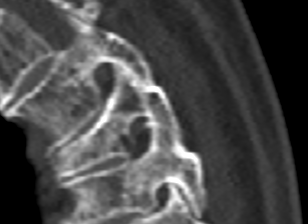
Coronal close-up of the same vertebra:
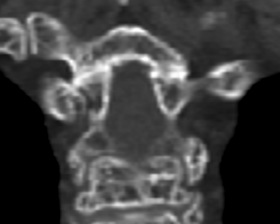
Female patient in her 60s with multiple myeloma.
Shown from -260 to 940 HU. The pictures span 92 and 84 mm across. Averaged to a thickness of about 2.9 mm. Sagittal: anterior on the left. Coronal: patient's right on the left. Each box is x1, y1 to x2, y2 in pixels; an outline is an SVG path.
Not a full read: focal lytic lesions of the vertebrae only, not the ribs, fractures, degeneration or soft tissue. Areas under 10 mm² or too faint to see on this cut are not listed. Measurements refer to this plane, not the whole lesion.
Spine CT, one level in sagittal and coronal reformats, conventional image; non-contrast, dual-layer spectral CT.
Region: thoracic spine.
The pictures are centered on T5. Also in view: T3, T4, T6 and T7.
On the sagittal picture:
| Label | Size on this cut | Position |
|---|---|---|
| osteolytic lesion | 6 x 3 mm | x1=5 y1=33 x2=21 y2=47 |
| osteolytic lesion | 7 x 5 mm | x1=35 y1=87 x2=56 y2=103 |
| osteolytic lesion | 7 x 4 mm | x1=120 y1=135 x2=141 y2=151 |
| osteolytic lesion | 10 x 6 mm | x1=101 y1=176 x2=122 y2=207 |
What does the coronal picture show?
| Label | Size on this cut | Position |
|---|---|---|
| osteolytic lesion | 6 x 4 mm | x1=87 y1=136 x2=106 y2=149 |
| osteolytic lesion | 6 x 3 mm | x1=151 y1=186 x2=169 y2=197 |
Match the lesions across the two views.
Sagittal x1=120 y1=135 x2=141 y2=151 matches coronal x1=87 y1=136 x2=106 y2=149; AP 6 mm, transverse 6 mm, craniocaudal 5 mm.
The lesion at x1=101 y1=176 x2=122 y2=207 (sagittal) is the one at x1=151 y1=186 x2=169 y2=197 (coronal): 6 mm front to back, 6 mm side to side, 9 mm tall.